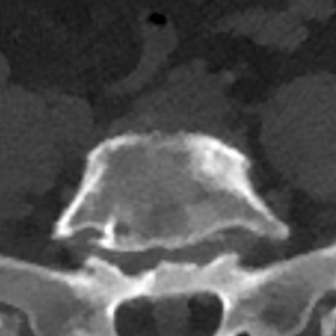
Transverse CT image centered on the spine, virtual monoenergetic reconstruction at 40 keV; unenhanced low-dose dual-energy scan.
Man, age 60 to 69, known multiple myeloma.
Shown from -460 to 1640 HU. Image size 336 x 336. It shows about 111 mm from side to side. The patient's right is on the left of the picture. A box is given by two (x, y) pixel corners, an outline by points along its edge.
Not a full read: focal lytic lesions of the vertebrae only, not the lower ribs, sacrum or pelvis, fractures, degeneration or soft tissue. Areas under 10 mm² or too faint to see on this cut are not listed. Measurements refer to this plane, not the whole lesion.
Region: lumbar spine.
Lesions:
No focal lytic lesion is marked on this image.